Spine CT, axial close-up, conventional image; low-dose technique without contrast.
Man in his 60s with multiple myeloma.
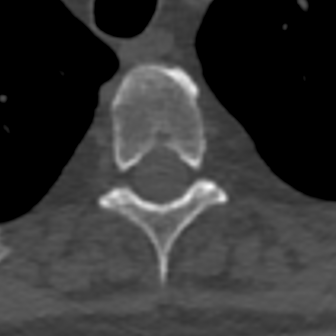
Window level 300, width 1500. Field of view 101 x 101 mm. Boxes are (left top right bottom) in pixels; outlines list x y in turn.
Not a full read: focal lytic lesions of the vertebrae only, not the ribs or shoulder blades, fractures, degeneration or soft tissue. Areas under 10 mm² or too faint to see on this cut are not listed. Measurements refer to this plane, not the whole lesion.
Region: thoracic spine.
Level: T4.
T4 lies at (100 66 228 276).
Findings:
Focal lytic lesion, 4 x 4 mm, at (155 130 169 142).
Total: one focal lytic lesion.